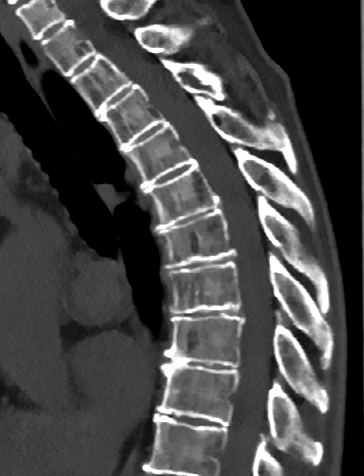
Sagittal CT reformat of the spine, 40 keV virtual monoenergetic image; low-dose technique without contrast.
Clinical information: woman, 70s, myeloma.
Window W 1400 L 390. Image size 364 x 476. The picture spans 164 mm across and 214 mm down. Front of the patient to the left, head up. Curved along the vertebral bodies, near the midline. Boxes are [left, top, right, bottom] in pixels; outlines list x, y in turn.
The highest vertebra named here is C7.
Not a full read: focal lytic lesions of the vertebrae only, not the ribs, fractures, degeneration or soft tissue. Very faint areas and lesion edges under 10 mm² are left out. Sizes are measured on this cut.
The image shows C7 to T10.
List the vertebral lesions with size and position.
[{"label": "lytic lesion", "size": "5 by 3 mm", "location": "[78, 41, 88, 49]"},
{"label": "lytic lesion", "size": "14 by 5 mm", "location": "seen as 2 separate areas, of which the first was measured, [83, 77, 102, 106] and [91, 73, 102, 83]"},
{"label": "lytic lesion", "size": "10 by 4 mm", "location": "[100, 60, 115, 77]"},
{"label": "lytic lesion", "size": "10 by 4 mm", "location": "[112, 112, 126, 130]"},
{"label": "lytic lesion", "size": "15 by 5 mm", "location": "[180, 72, 209, 89]"},
{"label": "lytic lesion", "size": "14 by 4 mm", "location": "[139, 150, 155, 178]"},
{"label": "lytic lesion", "size": "10 by 4 mm", "location": "[195, 178, 203, 200]"},
{"label": "lytic lesion", "size": "9 by 3 mm", "location": "[190, 232, 197, 252]"},
{"label": "lytic lesion", "size": "14 by 6 mm", "location": "[208, 218, 225, 249]"},
{"label": "lytic lesion", "size": "15 by 12 mm", "location": "outline [195, 275, 199, 275, 201, 279, 203, 292, 201, 298, 199, 298, 198, 292, 196, 291, 194, 293, 194, 299, 190, 304, 189, 296, 187, 294, 181, 297, 178, 296, 175, 278, 180, 278, 181, 282, 184, 283, 190, 281]"},
{"label": "lytic lesion", "size": "11 by 4 mm", "location": "[188, 330, 197, 352]"}]